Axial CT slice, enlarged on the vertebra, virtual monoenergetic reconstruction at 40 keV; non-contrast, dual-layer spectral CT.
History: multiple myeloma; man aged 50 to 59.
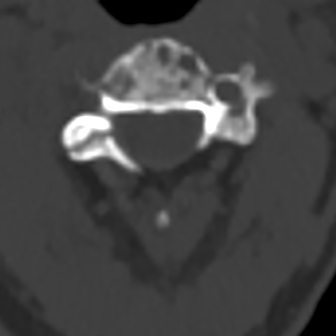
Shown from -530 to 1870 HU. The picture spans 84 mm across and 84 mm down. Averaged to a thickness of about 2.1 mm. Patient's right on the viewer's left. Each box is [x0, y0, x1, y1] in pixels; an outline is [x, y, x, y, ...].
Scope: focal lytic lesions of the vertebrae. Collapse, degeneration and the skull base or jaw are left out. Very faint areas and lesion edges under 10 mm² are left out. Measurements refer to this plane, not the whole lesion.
Region: cervical spine.
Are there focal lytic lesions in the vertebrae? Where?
[{"label": "focal osteolytic lesion", "size": "0.5 x 0.4 cm", "location": "[178, 55, 195, 73]"}]